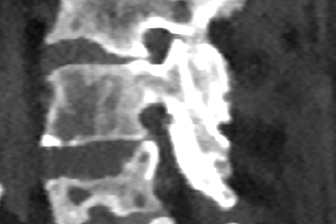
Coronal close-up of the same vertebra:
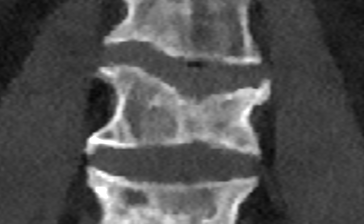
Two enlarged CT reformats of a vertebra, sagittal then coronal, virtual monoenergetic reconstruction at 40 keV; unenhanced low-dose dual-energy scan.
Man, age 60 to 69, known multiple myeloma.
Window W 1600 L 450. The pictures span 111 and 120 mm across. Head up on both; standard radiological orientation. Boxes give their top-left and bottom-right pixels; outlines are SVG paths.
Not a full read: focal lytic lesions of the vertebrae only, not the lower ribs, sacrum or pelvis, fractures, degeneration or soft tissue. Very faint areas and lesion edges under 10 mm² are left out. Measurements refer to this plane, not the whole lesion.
The pictures show the lumbar spine.
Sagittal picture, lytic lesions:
Focal osteolytic lesion, 2.2 x 1.3 cm, seen as 2 separate areas, of which the first was measured, x1=55 y1=74 x2=99 y2=140 and x1=100 y1=94 x2=117 y2=131.
Focal osteolytic lesion, 0.7 x 0.5 cm, at x1=67 y1=188 x2=88 y2=203.
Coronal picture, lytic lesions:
- Focal osteolytic lesion, partly visible, seen as 2 separate areas, x1=223 y1=0 x2=243 y2=55 and outline M203 4L207 6L205 14L213 12V19L205 22L210 30V39L200 48L199 43L191 37L196 35V27L202 21L196 16L197 5L200 13Z.
- Focal osteolytic lesion, 2.1 x 1.0 cm, seen as 2 separate areas, of which the first was measured, outline M135 74L150 87L156 84L160 87V90L150 99L146 93L142 96L144 110L139 121L138 138L131 132V122L125 117V102L128 92L134 87Z and x1=149 y1=106 x2=177 y2=141.
- Focal osteolytic lesion, 0.8 x 0.5 cm, at x1=125 y1=190 x2=148 y2=204.
- Focal osteolytic lesion, 1.6 x 1.0 cm, at x1=170 y1=187 x2=216 y2=217.
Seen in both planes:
The lesion at x1=67 y1=188 x2=88 y2=203 (sagittal) is the one at x1=125 y1=190 x2=148 y2=204 (coronal): 7 mm front to back, 8 mm side to side, 5 mm tall.